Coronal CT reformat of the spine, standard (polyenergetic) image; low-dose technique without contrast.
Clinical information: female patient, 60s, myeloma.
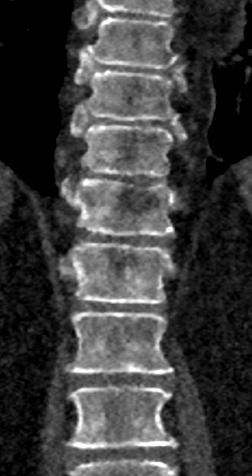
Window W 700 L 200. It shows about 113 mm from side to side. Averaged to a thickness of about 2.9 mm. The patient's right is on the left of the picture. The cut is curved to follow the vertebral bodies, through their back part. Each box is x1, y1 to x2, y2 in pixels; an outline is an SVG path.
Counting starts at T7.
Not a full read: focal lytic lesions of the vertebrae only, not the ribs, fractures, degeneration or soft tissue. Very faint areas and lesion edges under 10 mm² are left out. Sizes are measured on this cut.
Vertebrae in view: T7 to L3.
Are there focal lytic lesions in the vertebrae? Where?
0.5 x 0.4 cm lytic lesion, at x1=155 y1=34 x2=163 y2=44. Lytic lesion, 0.5 x 0.4 cm, at x1=149 y1=134 x2=158 y2=142. Lytic lesion, 0.6 x 0.3 cm, at x1=84 y1=193 x2=93 y2=205. Lytic lesion, 2.0 x 1.4 cm, at x1=116 y1=184 x2=159 y2=214; attenuation near 30 HU. Lytic lesion, 0.5 x 0.3 cm, at x1=147 y1=405 x2=154 y2=415.
In all, five lytic lesions on this image. The largest measures 2.0 x 1.4 cm.